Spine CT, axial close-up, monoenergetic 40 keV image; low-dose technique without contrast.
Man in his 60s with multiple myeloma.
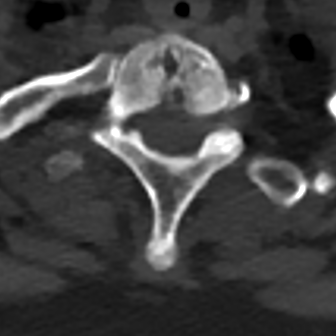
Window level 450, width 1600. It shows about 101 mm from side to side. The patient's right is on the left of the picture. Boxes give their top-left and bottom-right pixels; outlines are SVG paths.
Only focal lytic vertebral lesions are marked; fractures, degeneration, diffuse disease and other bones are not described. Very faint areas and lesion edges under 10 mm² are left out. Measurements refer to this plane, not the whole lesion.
Region: thoracic spine.
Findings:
| Finding | Size | Location |
|---|---|---|
| focal osteolytic lesion | 8 x 6 mm | outline M165 51H169L176 62V69L170 76L163 66L152 64V61L156 57H161Z |
| focal osteolytic lesion | 5 x 2 mm | x1=174 y1=88 x2=182 y2=103 |